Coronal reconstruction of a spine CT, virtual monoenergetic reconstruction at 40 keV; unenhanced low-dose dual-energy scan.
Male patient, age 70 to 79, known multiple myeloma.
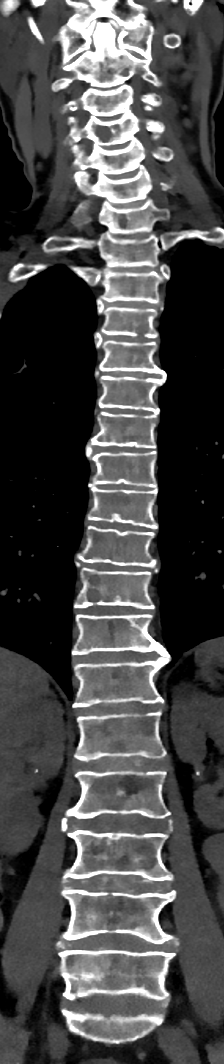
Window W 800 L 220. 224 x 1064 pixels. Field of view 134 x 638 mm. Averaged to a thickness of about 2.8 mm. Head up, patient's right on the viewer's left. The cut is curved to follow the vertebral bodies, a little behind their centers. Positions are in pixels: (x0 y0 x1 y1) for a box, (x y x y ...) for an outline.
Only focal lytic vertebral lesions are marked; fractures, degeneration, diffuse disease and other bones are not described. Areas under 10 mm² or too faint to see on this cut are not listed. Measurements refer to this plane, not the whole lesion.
The image shows C1 to L5.
Findings:
Focal osteolytic lesion, 5 x 3 mm, at (121 68 126 76). 14 x 10 mm focal osteolytic lesion, in 2 parts (size of the first), (94 125 117 141) and (111 124 118 128). 13 x 7 mm focal osteolytic lesion, at (105 156 126 167). 9 x 5 mm focal osteolytic lesion, at (113 186 126 194). Focal osteolytic lesion, 9 x 5 mm, at (119 215 127 228). 8 x 6 mm focal osteolytic lesion, at (138 325 148 335). 10 x 8 mm focal osteolytic lesion, at (86 588 101 601).
In all, seven focal osteolytic lesions on this image.